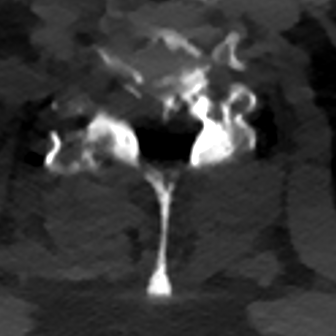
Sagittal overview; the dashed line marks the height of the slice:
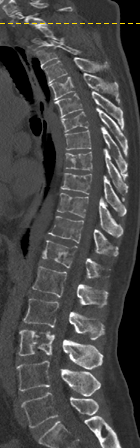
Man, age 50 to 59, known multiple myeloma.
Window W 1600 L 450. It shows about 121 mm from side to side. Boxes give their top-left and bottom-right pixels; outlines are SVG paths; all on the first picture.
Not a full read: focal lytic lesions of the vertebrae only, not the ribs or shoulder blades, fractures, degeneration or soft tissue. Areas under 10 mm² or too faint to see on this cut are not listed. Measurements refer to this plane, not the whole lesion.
First image: spine CT, axial close-up, monoenergetic 40 keV image; non-contrast, dual-layer spectral CT.
The slice cuts parts of C6, C7 and T1.
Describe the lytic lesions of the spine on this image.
Focal osteolytic lesion, 42 x 25 mm, in 2 parts (size of the first), outline M159 39L172 52L181 48L186 55L213 61L209 65H180L178 75L164 76L162 82L169 89L159 96L162 105L159 127L135 130L126 119L109 112L106 97L117 87L137 98L141 96L136 86L144 83V75L139 70H124L122 66L133 53Z and x1=169 y1=104 x2=200 y2=127.
Total: one focal osteolytic lesion.